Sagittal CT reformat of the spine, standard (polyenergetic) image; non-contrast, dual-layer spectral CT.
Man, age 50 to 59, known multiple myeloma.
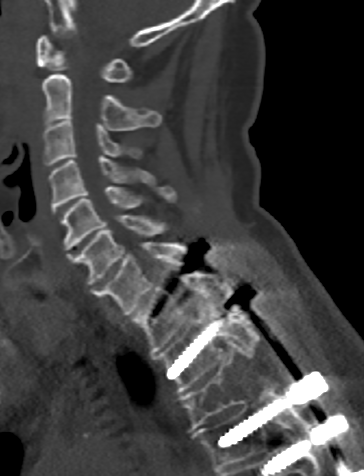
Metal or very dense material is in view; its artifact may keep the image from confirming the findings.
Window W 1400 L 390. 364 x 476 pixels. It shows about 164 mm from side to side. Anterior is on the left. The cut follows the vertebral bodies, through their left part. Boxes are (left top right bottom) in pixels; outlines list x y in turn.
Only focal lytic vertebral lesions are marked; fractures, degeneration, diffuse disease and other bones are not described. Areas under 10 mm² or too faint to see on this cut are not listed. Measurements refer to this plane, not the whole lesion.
Vertebrae in view: C1 to T5.
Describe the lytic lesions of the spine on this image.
Focal lytic lesion, 0.5 x 0.3 cm, at (69 215 76 226). Focal lytic lesion, 0.6 x 0.3 cm, at (90 241 102 249). Focal lytic lesion, 0.8 x 0.5 cm, at (153 324 163 340). Focal lytic lesion, 2.4 x 1.4 cm, outline (226 373 241 386 243 398 237 400 232 399 227 403 217 401 212 410 203 411 200 415 197 415 197 411 203 410 197 407 197 399 201 404 207 395 208 388 212 384 215 384 223 390).
In all, four focal lytic lesions on this image. Largest: 2.4 x 1.4 cm.